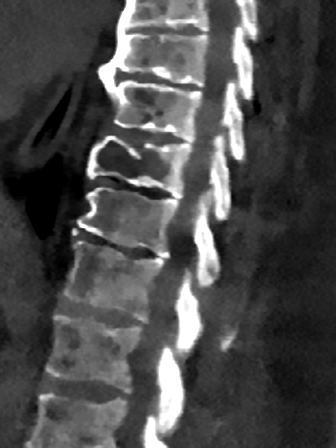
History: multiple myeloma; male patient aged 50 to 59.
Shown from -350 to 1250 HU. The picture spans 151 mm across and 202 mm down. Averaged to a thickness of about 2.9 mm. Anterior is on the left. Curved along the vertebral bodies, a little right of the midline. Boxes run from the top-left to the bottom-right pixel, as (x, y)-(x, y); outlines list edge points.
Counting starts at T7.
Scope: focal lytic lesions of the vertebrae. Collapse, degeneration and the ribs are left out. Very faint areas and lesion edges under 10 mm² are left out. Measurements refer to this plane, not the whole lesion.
Sagittal reconstruction of a spine CT, virtual monoenergetic reconstruction at 40 keV; low-dose, no contrast.
The image shows T7 to L2.
Findings:
Focal osteolytic lesion, 10 mm, at (135, 89)-(153, 104).
Focal osteolytic lesion, 6 mm, at (140, 114)-(150, 124).
Focal osteolytic lesion, 33 mm, outline (110, 141) (121, 145) (133, 158) (141, 157) (134, 145) (156, 152) (158, 158) (169, 166) (167, 173) (162, 179) (157, 180) (146, 174) (126, 177) (117, 171) (106, 171) (97, 159) (101, 149).
Focal osteolytic lesion, 13 mm, at (79, 254)-(99, 281).
Focal osteolytic lesion, 7 mm, at (114, 267)-(128, 272).
Focal osteolytic lesion, 5 mm, at (62, 359)-(73, 367).
Focal osteolytic lesion, 6 mm, at (68, 337)-(80, 349).
Focal osteolytic lesion, 10 mm, at (46, 403)-(67, 420).
Focal osteolytic lesion, 8 mm, at (79, 438)-(95, 444).